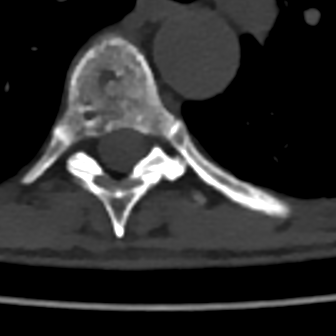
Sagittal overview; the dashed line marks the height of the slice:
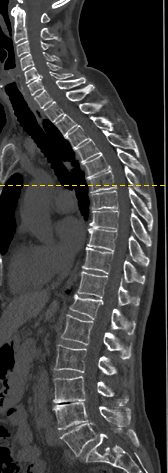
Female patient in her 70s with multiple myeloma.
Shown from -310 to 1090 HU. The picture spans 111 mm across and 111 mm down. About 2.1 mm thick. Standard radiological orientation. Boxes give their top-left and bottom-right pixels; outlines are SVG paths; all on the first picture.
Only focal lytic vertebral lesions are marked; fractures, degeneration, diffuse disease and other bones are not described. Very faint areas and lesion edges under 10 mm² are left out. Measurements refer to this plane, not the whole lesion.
First image: axial CT slice, enlarged on the vertebra, monoenergetic 40 keV image; unenhanced low-dose dual-energy scan.
Levels in the slice: T6 and T7.
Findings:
Lytic lesion, 1.2 x 0.3 cm, at x1=84 y1=110 x2=120 y2=119. Lytic lesion, 0.7 x 0.5 cm, at x1=97 y1=70 x2=117 y2=87.
Summary: two lytic lesions. The largest measures 1.2 x 0.3 cm.